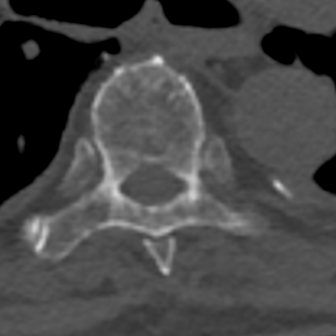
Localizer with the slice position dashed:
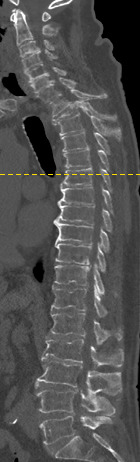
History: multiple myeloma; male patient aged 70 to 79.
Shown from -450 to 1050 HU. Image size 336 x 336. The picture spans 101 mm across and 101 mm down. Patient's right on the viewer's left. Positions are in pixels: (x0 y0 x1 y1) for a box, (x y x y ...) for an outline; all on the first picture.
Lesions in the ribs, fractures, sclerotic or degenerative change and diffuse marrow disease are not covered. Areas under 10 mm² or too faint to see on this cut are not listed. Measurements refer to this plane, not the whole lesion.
Top picture: axial CT of the spine, zoomed in, standard (polyenergetic) image; low-dose technique without contrast.
The slice cuts parts of T5 and T6.
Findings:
No lytic lesion was outlined on this cut.